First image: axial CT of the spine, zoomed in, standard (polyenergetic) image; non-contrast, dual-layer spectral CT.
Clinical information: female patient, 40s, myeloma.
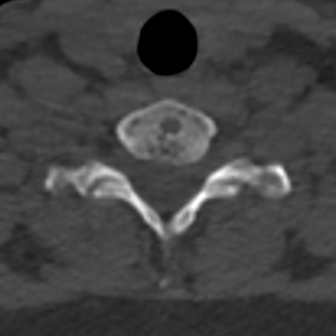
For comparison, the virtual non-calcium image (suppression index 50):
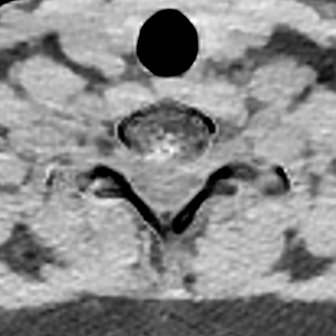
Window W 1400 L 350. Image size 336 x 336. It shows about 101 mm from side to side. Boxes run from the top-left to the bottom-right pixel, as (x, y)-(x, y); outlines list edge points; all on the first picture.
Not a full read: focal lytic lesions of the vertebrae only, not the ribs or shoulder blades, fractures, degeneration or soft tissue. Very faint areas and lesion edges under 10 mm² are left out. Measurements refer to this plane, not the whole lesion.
The slice lies in the cervical and thoracic spine.
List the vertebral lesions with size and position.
| Label | Size on this cut | Position |
|---|---|---|
| lytic lesion | 10 x 5 mm | (150, 143)-(182, 158) |
| lytic lesion | 6 x 5 mm | (160, 117)-(179, 132) |